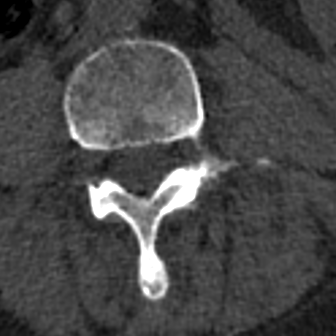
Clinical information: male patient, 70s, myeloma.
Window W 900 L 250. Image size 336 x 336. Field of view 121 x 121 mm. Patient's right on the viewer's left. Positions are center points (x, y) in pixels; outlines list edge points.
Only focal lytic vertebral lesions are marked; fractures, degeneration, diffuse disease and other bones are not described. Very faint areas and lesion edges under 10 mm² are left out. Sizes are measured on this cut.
Transverse CT image centered on the spine, conventional reconstruction; low-dose technique without contrast.
Lumbar spine.
This is L4.
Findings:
No focal lytic lesion is marked on this image.